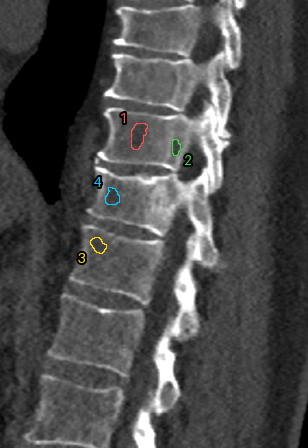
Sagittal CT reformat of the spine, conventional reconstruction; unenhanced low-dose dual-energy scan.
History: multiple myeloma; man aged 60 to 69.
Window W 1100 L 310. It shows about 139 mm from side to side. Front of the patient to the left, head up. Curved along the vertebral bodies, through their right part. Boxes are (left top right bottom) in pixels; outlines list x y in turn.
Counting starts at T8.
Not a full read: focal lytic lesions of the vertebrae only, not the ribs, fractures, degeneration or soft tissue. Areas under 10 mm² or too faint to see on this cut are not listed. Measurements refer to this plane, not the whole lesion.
Vertebrae in view: T8 to L2.
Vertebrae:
T8: (115 0 242 69)
T9: (104 52 231 137)
T10: (97 105 227 191)
T11: (87 166 218 267)
T12: (69 225 198 339)
L1: (48 294 179 414)
L2: (24 376 155 447)
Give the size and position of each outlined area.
1. Lytic lesion, 12 mm, at (132 124 146 148); attenuation near 30 HU.
2. Lytic lesion, 7 mm, at (173 140 179 154).
3. Lytic lesion, 7 mm, at (91 238 105 252).
4. Lytic lesion, 8 mm, at (106 188 118 203).